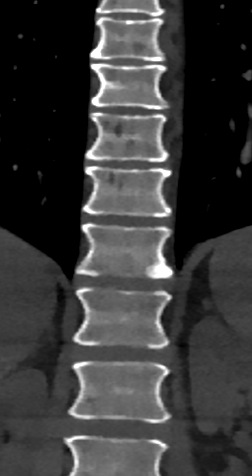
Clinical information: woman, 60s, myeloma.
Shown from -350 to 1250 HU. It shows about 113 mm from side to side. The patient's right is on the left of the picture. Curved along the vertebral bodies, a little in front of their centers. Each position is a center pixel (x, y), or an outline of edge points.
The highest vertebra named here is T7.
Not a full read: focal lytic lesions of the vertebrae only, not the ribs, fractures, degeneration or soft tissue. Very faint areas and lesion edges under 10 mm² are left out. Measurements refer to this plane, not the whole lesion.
Spine CT, coronal reformat, virtual monoenergetic reconstruction at 40 keV; low-dose, no contrast.
Levels shown: T7 to L3.
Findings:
[{"label": "focal lytic lesion", "size": "5 by 3 mm", "location": "center (139, 47)"},
{"label": "focal lytic lesion", "size": "7 by 5 mm", "location": "center (119, 129)"},
{"label": "focal lytic lesion", "size": "4 by 3 mm", "location": "center (110, 178)"},
{"label": "focal lytic lesion", "size": "6 by 4 mm", "location": "center (151, 304)"}]